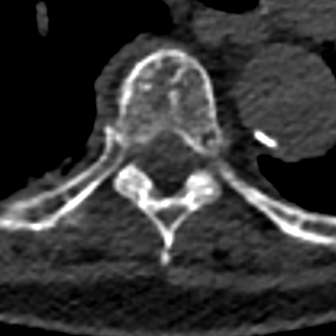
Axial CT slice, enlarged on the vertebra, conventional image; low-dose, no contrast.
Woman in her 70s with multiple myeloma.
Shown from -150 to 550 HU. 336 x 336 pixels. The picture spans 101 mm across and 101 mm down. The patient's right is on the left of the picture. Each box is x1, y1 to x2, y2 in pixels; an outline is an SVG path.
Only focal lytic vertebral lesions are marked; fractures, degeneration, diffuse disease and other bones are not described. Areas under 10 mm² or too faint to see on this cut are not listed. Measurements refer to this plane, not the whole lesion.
Region: thoracic spine.
The slice cuts parts of T5 and T6.
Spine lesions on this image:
Lytic lesion, 1.6 x 0.7 cm, seen as 2 separate areas, of which the first was measured, outline M165 60L173 63L176 70L170 77L167 104L162 110H157L146 96L155 82V70L159 69Z and outline M191 70L199 74V85L182 97L175 86L184 79V74Z; about 50 HU inside.